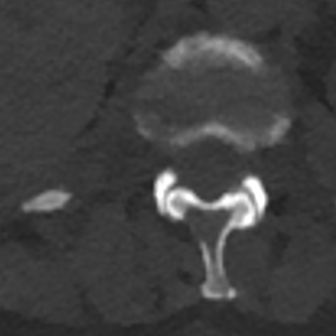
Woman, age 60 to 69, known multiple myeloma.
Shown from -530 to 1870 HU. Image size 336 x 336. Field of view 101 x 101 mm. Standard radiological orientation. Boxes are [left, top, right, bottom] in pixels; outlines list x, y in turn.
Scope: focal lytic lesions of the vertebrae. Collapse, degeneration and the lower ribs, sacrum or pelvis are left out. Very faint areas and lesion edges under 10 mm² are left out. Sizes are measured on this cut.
Axial CT of the spine, zoomed in, monoenergetic 40 keV image; unenhanced low-dose dual-energy scan.
Thoracic and lumbar spine.
Levels in the slice: T12 and L1.
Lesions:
13 by 11 mm focal lytic lesion, outline [188, 210, 201, 210, 208, 216, 220, 210, 227, 213, 228, 216, 212, 246, 209, 246, 197, 234, 196, 227, 187, 221].
Total: one focal lytic lesion.